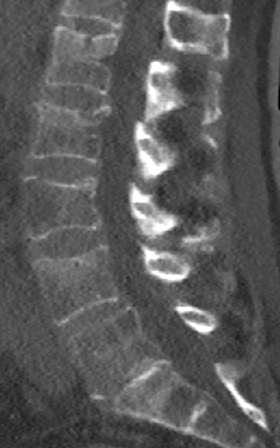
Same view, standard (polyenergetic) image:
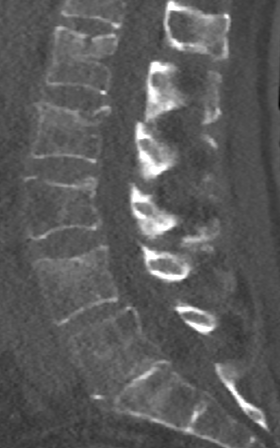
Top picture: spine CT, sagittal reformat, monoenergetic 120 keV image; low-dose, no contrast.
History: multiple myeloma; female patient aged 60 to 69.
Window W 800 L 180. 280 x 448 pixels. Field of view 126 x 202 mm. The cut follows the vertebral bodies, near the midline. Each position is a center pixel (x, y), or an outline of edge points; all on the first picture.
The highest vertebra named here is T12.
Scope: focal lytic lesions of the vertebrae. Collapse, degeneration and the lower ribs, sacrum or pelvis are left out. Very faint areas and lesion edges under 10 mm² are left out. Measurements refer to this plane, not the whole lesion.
Levels shown: T12 to L5.
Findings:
1.1 x 0.9 cm focal lytic lesion, at center (182, 26). Focal lytic lesion, 1.2 x 0.5 cm, at center (63, 67). 0.8 x 0.5 cm focal lytic lesion, at center (59, 137). 2.4 x 1.8 cm focal lytic lesion, seen as 3 separate areas, of which the first was measured, center (46, 205), center (87, 215) and center (81, 198). Focal lytic lesion, 0.6 x 0.5 cm, at center (112, 337). Focal lytic lesion, 1.1 x 0.9 cm, at center (126, 322).
Summary: six focal lytic lesions. Largest: 2.4 x 1.8 cm.